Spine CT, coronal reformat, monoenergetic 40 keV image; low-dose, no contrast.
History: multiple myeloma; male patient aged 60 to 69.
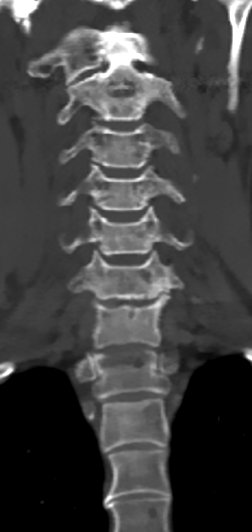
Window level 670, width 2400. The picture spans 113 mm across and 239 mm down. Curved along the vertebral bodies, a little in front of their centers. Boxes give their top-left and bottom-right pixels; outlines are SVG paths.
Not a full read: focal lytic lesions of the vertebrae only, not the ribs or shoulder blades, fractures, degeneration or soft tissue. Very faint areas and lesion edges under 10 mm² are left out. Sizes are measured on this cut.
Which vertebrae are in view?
The image shows C1 to T4.
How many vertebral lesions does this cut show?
Eight focal lytic lesions.
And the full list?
- 11 by 7 mm focal lytic lesion, at x1=112 y1=80 x2=134 y2=96.
- 6 by 4 mm focal lytic lesion, at x1=92 y1=133 x2=101 y2=144.
- 7 by 3 mm focal lytic lesion, at x1=135 y1=133 x2=149 y2=140.
- 7 by 4 mm focal lytic lesion, at x1=95 y1=181 x2=109 y2=189.
- 5 by 3 mm focal lytic lesion, at x1=94 y1=219 x2=101 y2=230.
- 6 by 4 mm focal lytic lesion, at x1=141 y1=271 x2=151 y2=281.
- 18 by 6 mm focal lytic lesion, at x1=103 y1=355 x2=143 y2=367.
- 8 by 5 mm focal lytic lesion, at x1=144 y1=402 x2=160 y2=413.